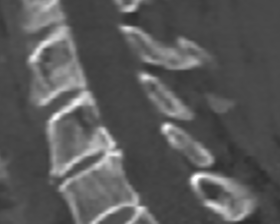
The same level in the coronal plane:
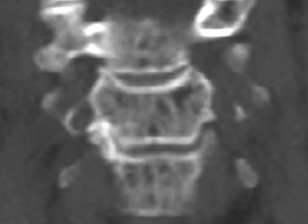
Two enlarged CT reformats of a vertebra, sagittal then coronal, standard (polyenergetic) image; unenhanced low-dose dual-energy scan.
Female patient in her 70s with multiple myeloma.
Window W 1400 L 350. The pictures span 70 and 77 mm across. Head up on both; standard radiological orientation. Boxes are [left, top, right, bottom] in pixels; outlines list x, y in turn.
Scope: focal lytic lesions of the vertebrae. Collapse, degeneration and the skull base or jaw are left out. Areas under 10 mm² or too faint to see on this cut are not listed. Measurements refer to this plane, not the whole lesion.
Cervical spine.
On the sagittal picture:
- Lytic lesion, 6 x 4 mm, at [71, 108, 91, 130].
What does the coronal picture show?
Lytic lesion, 7 x 4 mm, at [170, 87, 196, 106].
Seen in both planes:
Sagittal [71, 108, 91, 130] matches coronal [170, 87, 196, 106]; AP 5 mm, transverse 7 mm, craniocaudal 6 mm.